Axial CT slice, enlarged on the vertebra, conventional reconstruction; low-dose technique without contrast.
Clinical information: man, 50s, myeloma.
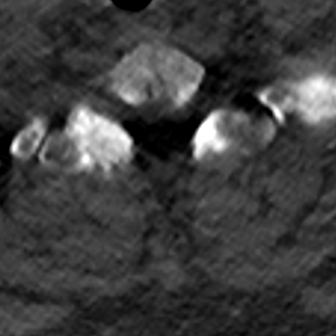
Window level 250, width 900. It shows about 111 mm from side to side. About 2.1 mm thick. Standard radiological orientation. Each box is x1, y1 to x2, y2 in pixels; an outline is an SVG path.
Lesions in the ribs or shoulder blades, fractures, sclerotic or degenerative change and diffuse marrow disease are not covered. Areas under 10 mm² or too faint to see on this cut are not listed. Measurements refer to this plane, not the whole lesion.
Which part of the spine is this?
The slice lies in the cervical and thoracic spine.
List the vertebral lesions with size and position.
No focal lytic lesion is marked on this image.